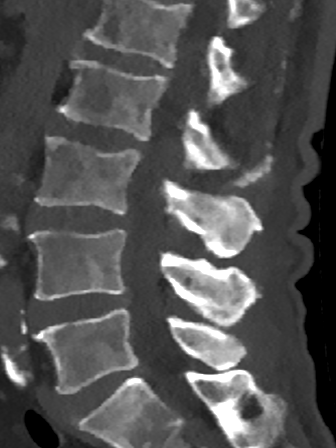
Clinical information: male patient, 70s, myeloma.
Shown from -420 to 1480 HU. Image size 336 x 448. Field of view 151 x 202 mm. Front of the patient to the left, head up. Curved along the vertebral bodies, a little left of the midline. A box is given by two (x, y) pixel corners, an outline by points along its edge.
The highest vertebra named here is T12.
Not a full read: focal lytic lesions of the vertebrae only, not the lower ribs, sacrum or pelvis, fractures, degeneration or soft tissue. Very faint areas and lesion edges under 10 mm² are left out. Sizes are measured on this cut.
Sagittal CT reformat of the spine, virtual monoenergetic reconstruction at 40 keV; unenhanced low-dose dual-energy scan.
Levels shown: T12 to L5.
Levels:
T12: (227, 0)-(261, 26)
L1: (87, 0)-(245, 106)
L2: (58, 32)-(263, 186)
L3: (34, 137)-(261, 257)
L4: (28, 229)-(256, 326)
L5: (34, 309)-(246, 393)
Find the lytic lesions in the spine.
| Finding | Size | Location |
|---|---|---|
| osteolytic lesion | 12 x 7 mm | (103, 16)-(119, 42) |